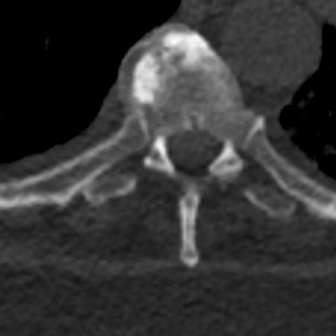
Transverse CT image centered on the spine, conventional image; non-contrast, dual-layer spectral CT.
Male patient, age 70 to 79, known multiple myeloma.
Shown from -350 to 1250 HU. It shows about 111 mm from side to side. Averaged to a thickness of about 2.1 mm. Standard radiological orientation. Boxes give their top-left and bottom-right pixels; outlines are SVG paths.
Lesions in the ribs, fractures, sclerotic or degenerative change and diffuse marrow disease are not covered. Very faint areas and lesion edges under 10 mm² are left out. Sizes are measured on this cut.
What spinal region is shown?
The slice lies in the thoracic spine.
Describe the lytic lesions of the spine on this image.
No lytic lesion is recorded on this cut.